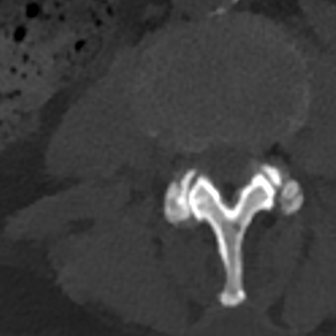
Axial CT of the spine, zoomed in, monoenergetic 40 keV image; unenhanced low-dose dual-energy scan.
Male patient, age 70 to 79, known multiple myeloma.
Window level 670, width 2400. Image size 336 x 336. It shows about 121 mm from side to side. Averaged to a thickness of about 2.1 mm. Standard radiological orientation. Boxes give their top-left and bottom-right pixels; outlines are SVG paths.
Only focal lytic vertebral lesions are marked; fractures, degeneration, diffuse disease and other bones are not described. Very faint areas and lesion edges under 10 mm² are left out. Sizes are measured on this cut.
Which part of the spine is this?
The slice lies in the lumbar spine.
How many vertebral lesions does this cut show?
No focal lytic lesion is marked on this image.